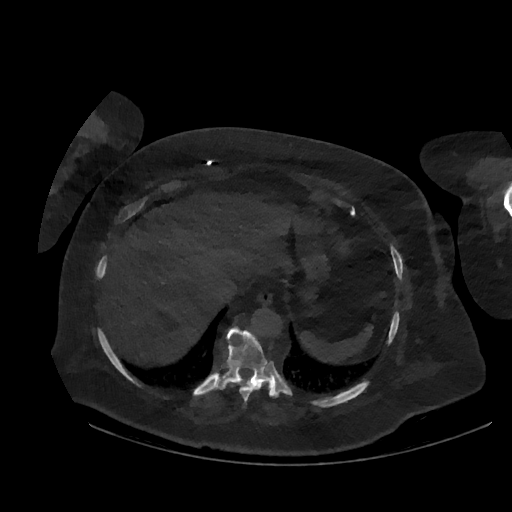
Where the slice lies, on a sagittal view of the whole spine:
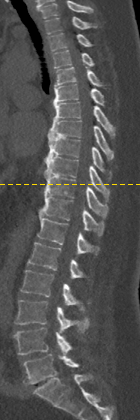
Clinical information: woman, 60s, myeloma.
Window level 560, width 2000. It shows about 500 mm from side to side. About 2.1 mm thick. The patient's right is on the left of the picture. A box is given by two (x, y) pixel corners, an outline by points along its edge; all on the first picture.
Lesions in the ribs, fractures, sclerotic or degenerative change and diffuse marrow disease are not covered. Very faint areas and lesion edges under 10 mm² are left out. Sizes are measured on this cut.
First image: CT, axial slice, full field of view, virtual monoenergetic reconstruction at 40 keV; low-dose technique without contrast.
Levels in the slice: T9 and T10.
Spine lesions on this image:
Focal lytic lesion, 14 x 12 mm, at (229, 334)-(242, 346). Focal lytic lesion, 13 x 5 mm, at (256, 351)-(261, 363).
In all, two focal lytic lesions on this image.